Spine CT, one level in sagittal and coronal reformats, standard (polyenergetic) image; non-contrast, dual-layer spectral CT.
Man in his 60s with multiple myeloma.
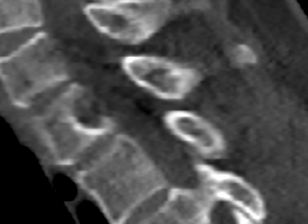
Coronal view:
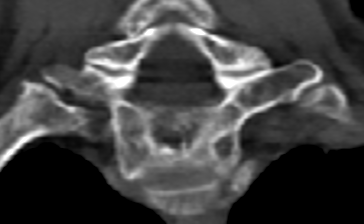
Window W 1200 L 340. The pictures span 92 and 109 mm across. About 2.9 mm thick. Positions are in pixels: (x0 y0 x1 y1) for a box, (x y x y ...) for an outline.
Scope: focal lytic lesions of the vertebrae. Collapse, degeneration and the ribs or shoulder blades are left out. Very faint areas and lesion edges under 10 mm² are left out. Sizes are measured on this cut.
The pictures show the cervical and thoracic spine.
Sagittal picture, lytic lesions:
Lytic lesion, 1.0 x 0.6 cm, at (74 100 99 126).
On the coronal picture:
Lytic lesion, 1.0 x 0.6 cm, at (153 125 184 148). Lytic lesion, 0.6 x 0.5 cm, at (215 137 230 156).
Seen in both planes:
Sagittal (74 100 99 126) matches coronal (153 125 184 148).